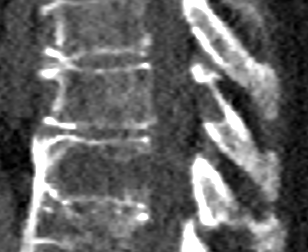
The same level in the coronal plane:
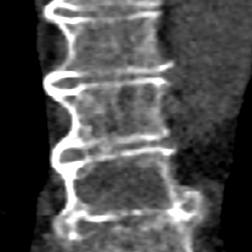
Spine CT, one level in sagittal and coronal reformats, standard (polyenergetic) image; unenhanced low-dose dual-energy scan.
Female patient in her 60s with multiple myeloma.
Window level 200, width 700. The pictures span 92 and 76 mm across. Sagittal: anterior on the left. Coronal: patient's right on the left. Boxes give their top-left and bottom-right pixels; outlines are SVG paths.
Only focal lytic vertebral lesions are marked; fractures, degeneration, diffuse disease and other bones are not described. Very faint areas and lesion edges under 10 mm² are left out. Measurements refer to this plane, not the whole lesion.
The pictures show the thoracic spine.
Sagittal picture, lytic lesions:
- 0.9 x 0.3 cm osteolytic lesion, at x1=66 y1=9 x2=78 y2=38.
- 1.2 x 0.8 cm osteolytic lesion, outline M71 71L80 73L82 80L92 86L86 96L88 100L80 110H77L78 101L66 93L69 85L68 74Z.
- 2.8 x 1.5 cm osteolytic lesion, outline M81 145L101 150L109 145L114 149L111 157L122 163L133 157L147 156L146 179L139 187L127 184L116 194L68 193L57 178L56 169L71 147Z.
- 1.3 x 0.8 cm osteolytic lesion, outline M52 213L73 225L78 233L60 234L56 238L38 236L37 226L41 217Z.
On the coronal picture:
1.4 x 0.6 cm osteolytic lesion, in 2 parts (size of the first), outline M109 112L115 113L118 119L126 123L113 131L102 130L93 134L91 126L81 121L85 116L97 115L101 117L100 124L103 126Z and outline M124 86L133 89L129 114H125L118 107V95Z.
2.8 x 1.4 cm osteolytic lesion, outline M127 160L135 161L138 167L156 166L159 169L166 188L162 204L155 208L146 205L128 208L117 206L107 193H102L94 202H86L76 192V180L83 179L99 162L120 164Z.
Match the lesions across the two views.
Sagittal x1=56 y1=145 x2=148 y2=194 matches coronal x1=76 y1=160 x2=166 y2=208; AP 28 mm, transverse 27 mm, craniocaudal 15 mm.